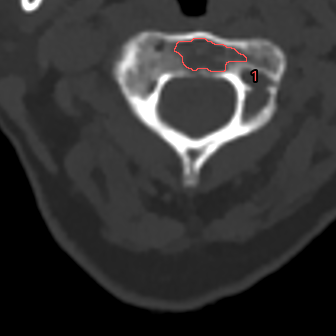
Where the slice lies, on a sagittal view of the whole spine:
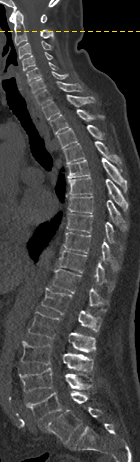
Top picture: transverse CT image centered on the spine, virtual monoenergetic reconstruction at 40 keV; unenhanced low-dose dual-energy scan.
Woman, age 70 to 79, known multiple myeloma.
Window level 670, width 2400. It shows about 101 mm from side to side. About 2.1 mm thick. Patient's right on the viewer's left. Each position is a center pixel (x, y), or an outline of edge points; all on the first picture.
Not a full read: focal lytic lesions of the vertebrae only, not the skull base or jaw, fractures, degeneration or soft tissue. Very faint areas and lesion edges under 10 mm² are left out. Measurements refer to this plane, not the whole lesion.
This is C2.
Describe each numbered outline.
1. Focal osteolytic lesion, 21 x 9 mm, at center (210, 54).